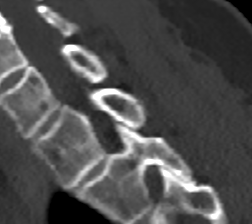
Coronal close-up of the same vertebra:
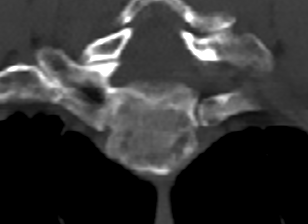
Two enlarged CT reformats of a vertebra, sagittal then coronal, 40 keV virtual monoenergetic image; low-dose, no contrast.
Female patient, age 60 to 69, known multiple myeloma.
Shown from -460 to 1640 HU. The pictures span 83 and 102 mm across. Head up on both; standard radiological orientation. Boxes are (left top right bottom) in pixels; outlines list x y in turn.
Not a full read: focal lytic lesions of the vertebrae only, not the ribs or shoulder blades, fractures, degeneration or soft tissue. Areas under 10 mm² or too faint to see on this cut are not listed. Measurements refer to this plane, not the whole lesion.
Region: cervical and thoracic spine.
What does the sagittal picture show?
| Finding | Size | Location |
|---|---|---|
| osteolytic lesion | 13 x 5 mm | outline (44 149 57 149 60 158 64 160 61 165 76 171 62 175 48 155 43 152) |
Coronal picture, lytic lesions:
| Finding | Size | Location |
|---|---|---|
| osteolytic lesion | 9 x 4 mm | (169 134 192 154) |
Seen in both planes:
The lesion at (43 149 76 175) (sagittal) is the one at (169 134 192 154) (coronal).